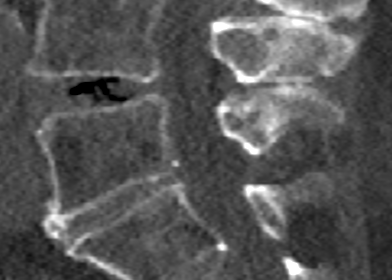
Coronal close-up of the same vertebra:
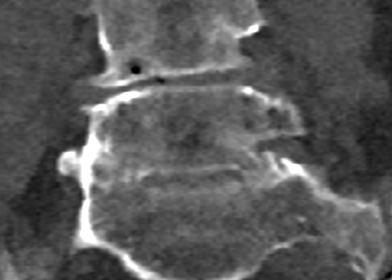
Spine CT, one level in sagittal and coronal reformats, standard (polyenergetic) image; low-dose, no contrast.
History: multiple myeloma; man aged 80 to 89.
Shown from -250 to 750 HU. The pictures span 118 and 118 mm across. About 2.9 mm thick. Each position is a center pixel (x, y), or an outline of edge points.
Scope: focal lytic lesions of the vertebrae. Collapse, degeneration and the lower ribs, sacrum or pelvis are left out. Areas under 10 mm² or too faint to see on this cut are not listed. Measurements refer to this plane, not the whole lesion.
Lumbar spine.
Centered on L5. Neighbors in view: L3 and L4.
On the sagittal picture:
- 15 by 9 mm osteolytic lesion, at center (67, 160); mean about -40 HU.
- 7 by 5 mm osteolytic lesion, at center (148, 150).
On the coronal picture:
- 7 by 5 mm osteolytic lesion, at center (190, 140).
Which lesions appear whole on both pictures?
The lesion at center (148, 150) (sagittal) is the one at center (190, 140) (coronal): 6 mm front to back, 6 mm side to side, 6 mm tall.